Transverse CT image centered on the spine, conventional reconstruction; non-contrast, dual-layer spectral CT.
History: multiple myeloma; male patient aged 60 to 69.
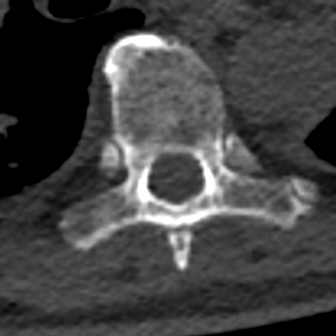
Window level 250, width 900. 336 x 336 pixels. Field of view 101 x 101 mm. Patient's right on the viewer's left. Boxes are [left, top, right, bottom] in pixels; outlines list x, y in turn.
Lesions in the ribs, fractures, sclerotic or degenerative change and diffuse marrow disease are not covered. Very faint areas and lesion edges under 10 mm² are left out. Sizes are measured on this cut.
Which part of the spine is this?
Thoracic spine.
Levels in the slice: T6 and T7.
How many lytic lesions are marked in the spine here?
Three lytic lesions.
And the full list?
Lytic lesion, 5 x 4 mm, at [135, 127, 149, 139].
Lytic lesion, 8 x 6 mm, at [174, 122, 198, 142].
Lytic lesion, 6 x 5 mm, at [197, 72, 215, 87].